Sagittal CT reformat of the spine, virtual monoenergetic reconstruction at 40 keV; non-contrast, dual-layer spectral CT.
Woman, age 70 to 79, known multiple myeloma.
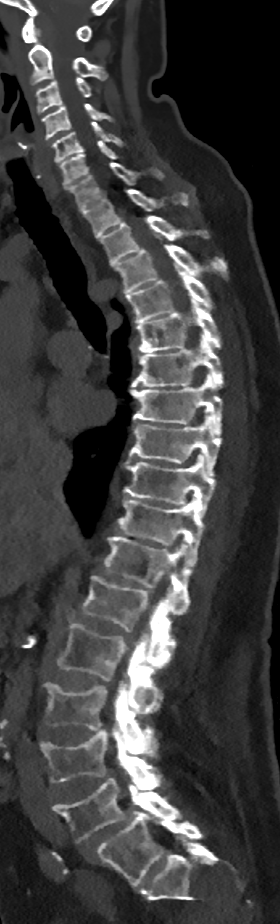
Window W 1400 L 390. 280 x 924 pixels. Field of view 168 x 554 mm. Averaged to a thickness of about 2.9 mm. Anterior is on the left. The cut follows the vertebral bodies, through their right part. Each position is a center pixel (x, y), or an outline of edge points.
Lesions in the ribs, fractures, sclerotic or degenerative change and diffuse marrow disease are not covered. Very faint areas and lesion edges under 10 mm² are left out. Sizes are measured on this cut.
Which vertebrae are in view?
Vertebrae in view: C1 to L5.
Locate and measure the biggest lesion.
2.5 x 0.8 cm focal osteolytic lesion, at center (156, 479).
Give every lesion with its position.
- 0.4 x 0.3 cm focal osteolytic lesion, at center (43, 94).
- 0.5 x 0.4 cm focal osteolytic lesion, at center (61, 146).
- 1.4 x 0.9 cm focal osteolytic lesion, at center (154, 335).
- 1.2 x 0.6 cm focal osteolytic lesion, at center (153, 368).
- 0.7 x 0.5 cm focal osteolytic lesion, at center (180, 362).
- 0.9 x 0.7 cm focal osteolytic lesion, at center (158, 401).
- 2.5 x 0.8 cm focal osteolytic lesion, at center (156, 479).
- 0.9 x 0.6 cm focal osteolytic lesion, at center (137, 513).
- 1.1 x 0.7 cm focal osteolytic lesion, at center (141, 567).
- 0.4 x 0.3 cm focal osteolytic lesion, at center (180, 563).
- 1.2 x 0.6 cm focal osteolytic lesion, at center (78, 650).